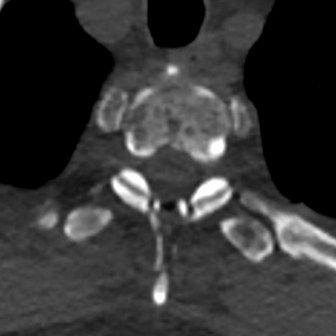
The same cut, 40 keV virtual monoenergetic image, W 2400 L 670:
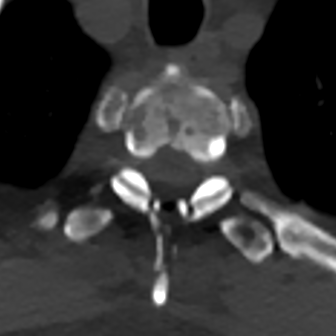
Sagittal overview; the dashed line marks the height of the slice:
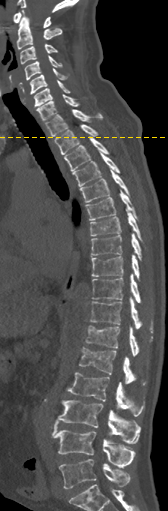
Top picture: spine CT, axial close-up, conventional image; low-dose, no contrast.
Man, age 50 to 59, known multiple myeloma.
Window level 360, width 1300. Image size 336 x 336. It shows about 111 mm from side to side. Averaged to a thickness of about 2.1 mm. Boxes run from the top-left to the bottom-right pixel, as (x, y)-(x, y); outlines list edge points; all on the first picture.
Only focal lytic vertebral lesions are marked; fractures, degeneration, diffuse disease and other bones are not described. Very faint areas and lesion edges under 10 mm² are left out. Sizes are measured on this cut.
The slice cuts parts of T2 and T3.
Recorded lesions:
12 x 7 mm osteolytic lesion, seen as 2 separate areas, of which the first was measured, (122, 104)-(144, 140) and (165, 109)-(179, 134).
Total: one osteolytic lesion.